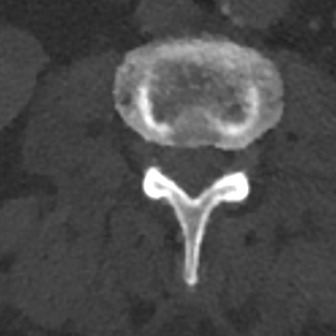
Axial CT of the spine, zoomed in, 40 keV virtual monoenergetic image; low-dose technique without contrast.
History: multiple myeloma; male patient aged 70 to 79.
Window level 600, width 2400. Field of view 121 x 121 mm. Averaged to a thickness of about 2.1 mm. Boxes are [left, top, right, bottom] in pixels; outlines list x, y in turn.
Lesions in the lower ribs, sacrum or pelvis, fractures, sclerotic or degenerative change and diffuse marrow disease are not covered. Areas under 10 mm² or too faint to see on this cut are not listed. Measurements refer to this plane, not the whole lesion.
The slice lies in the lumbar spine.
Level: L3.
The vertebra's cross-section is at [112, 39, 282, 285].
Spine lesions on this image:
No lytic lesion is recorded on this cut.